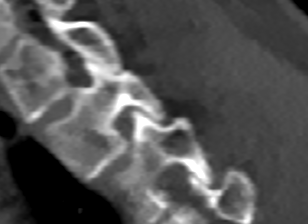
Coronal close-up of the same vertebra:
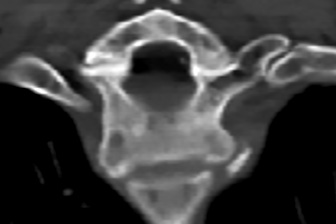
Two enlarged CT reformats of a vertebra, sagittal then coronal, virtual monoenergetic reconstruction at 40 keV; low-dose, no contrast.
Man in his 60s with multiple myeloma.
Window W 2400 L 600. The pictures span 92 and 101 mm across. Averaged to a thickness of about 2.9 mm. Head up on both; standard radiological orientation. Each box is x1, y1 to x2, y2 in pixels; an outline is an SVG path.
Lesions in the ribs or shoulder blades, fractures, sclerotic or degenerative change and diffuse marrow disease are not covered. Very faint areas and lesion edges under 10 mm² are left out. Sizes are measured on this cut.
Cervical and thoracic spine.
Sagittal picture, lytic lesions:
[{"label": "osteolytic lesion", "size": "0.9 x 0.4 cm", "location": "outline M85 129L102 136L107 148L100 149L86 141Z"}]
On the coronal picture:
[{"label": "osteolytic lesion", "size": "0.5 x 0.4 cm", "location": "x1=109 y1=133 x2=124 y2=147"}]
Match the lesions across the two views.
The lesion at x1=85 y1=129 x2=107 y2=149 (sagittal) is the one at x1=109 y1=133 x2=124 y2=147 (coronal).